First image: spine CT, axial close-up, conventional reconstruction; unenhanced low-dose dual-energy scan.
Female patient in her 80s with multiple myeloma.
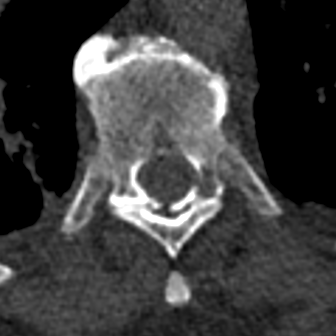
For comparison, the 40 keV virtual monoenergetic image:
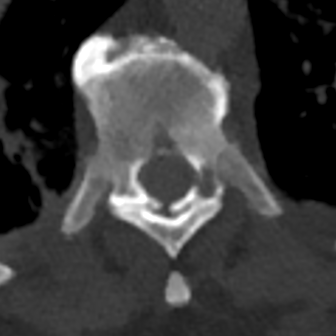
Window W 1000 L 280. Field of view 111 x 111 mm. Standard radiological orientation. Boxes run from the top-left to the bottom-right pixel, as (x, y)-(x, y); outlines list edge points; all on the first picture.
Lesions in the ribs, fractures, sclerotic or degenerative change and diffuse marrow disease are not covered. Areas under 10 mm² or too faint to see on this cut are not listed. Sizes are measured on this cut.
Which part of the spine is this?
Thoracic spine.
Levels in the slice: T9, T10 and T11.
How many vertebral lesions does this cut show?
One focal osteolytic lesion.
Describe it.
10 x 4 mm focal osteolytic lesion, outline (203, 168) (213, 174) (213, 192) (208, 197) (200, 193).